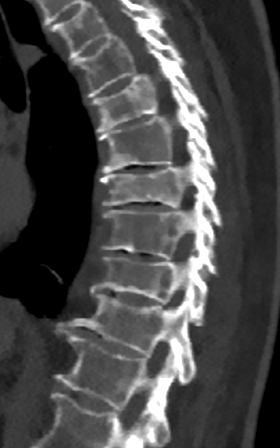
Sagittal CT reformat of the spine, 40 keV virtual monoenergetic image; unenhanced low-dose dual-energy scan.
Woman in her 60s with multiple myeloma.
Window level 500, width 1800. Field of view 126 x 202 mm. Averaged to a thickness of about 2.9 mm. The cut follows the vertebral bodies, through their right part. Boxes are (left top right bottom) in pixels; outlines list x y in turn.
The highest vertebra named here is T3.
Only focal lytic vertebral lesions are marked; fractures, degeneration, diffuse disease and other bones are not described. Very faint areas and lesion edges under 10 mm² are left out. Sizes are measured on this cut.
The image shows T3 to L1.
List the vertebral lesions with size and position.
Focal osteolytic lesion, 9 x 8 mm, at (71 28 90 46). Focal osteolytic lesion, 10 x 5 mm, at (98 54 116 72). Focal osteolytic lesion, 11 x 6 mm, at (111 102 132 116). 4 x 4 mm focal osteolytic lesion, at (168 226 176 234). 5 x 4 mm focal osteolytic lesion, at (160 278 168 287). 8 x 6 mm focal osteolytic lesion, at (147 316 160 333). Partly visible focal osteolytic lesion, at (47 428 69 447).
Summary: seven focal osteolytic lesions.